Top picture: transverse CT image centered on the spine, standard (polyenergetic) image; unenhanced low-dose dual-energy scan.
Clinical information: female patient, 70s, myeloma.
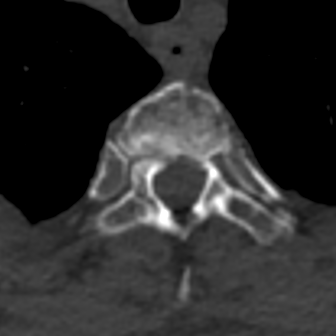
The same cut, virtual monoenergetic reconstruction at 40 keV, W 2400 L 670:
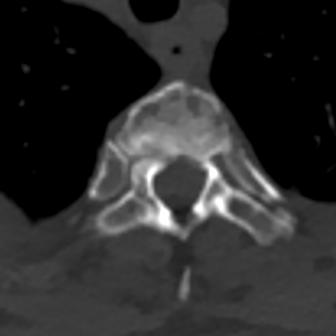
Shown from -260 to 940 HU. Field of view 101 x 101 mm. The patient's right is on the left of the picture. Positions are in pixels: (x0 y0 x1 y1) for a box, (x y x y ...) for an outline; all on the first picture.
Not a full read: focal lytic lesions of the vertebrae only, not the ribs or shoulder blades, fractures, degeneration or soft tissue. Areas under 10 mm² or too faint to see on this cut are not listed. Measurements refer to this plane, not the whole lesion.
The slice lies in the thoracic spine.
The slice cuts parts of T2 and T3.
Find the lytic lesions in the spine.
| Finding | Size | Location |
|---|---|---|
| lytic lesion | 0.9 x 0.4 cm | outline (149 103 158 103 159 111 136 124 135 116) |
| lytic lesion | 0.6 x 0.4 cm | (187 96 199 115) |